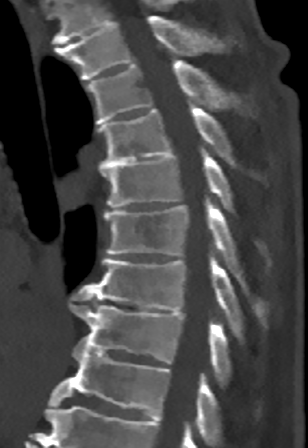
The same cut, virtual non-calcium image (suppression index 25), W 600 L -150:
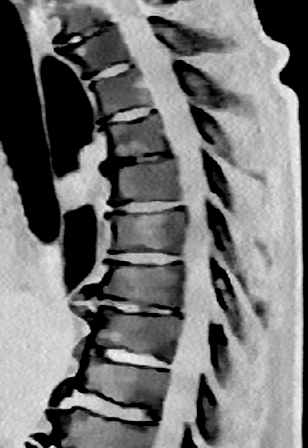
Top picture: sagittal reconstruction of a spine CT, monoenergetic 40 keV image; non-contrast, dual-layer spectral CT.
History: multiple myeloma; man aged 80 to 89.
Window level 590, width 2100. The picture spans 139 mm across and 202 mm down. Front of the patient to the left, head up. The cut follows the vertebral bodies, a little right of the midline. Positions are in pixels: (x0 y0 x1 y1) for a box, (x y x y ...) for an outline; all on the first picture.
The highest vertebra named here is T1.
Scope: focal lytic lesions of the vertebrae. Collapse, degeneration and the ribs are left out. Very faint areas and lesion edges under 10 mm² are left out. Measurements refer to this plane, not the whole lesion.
Levels shown: T1 to T10.
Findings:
- 5 mm osteolytic lesion, at (77 47 86 55).
- 7 mm osteolytic lesion, at (130 141 144 152).
- 7 mm osteolytic lesion, at (143 227 153 241).